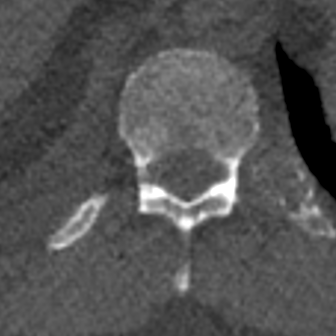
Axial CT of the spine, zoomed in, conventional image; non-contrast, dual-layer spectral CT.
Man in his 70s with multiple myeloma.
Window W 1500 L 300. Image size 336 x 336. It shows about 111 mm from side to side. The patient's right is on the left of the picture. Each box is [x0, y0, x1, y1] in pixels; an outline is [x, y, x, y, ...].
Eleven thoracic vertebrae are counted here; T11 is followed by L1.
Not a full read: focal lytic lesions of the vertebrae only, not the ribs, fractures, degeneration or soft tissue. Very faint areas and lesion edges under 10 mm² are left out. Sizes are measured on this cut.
Region: thoracic spine.
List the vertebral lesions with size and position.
No lytic lesion is recorded on this cut.